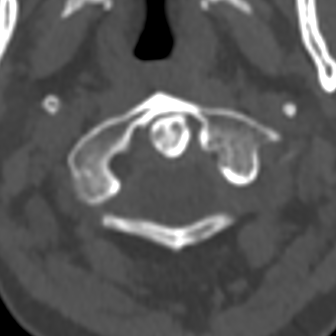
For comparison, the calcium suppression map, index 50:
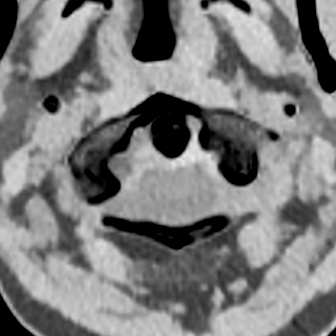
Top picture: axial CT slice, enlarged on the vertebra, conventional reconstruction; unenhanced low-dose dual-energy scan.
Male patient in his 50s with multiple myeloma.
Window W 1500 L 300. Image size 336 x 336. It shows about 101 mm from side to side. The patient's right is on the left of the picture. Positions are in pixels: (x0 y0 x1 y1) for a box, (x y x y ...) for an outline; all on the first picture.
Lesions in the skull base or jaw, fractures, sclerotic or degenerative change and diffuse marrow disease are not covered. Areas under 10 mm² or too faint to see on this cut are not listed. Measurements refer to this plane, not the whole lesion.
The slice cuts parts of C1 and C2.
Vertebra: (68 92 278 247).
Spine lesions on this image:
No focal lytic lesion is marked on this image.